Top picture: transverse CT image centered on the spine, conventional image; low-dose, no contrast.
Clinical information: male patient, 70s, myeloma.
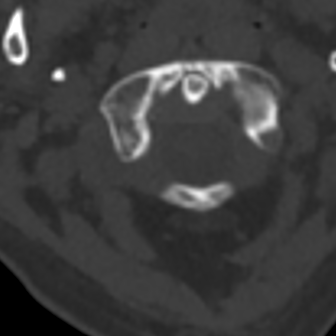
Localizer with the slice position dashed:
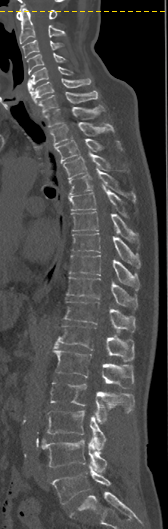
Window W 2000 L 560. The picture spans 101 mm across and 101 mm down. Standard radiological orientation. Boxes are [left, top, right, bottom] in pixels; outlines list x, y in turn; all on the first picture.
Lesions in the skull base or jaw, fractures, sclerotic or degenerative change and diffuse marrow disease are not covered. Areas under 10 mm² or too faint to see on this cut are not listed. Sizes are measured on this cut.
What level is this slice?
The slice cuts parts of C1 and C2.
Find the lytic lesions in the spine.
No lytic lesion is recorded on this cut.